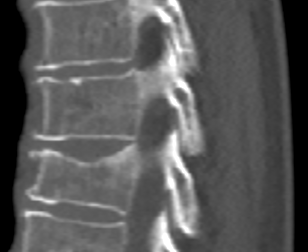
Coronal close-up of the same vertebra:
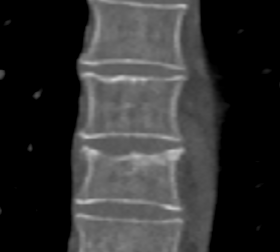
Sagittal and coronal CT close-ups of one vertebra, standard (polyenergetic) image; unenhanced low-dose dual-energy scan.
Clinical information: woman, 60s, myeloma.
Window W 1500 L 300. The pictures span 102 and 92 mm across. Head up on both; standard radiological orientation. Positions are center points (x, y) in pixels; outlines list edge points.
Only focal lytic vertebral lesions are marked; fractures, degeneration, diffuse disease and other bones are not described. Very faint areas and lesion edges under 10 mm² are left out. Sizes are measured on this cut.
Region: thoracic spine.
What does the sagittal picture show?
Osteolytic lesion, 7 mm, at center (82, 102).
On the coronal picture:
Osteolytic lesion, 5 mm, at center (133, 112).
Osteolytic lesion, 6 mm, at center (167, 89).
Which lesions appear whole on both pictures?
Sagittal center (82, 102) matches coronal center (133, 112); AP 6 mm, transverse 4 mm, craniocaudal 6 mm.